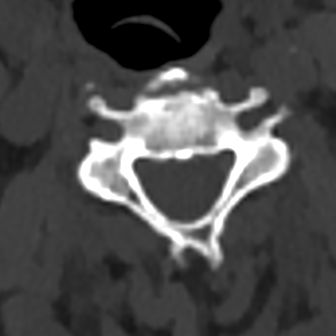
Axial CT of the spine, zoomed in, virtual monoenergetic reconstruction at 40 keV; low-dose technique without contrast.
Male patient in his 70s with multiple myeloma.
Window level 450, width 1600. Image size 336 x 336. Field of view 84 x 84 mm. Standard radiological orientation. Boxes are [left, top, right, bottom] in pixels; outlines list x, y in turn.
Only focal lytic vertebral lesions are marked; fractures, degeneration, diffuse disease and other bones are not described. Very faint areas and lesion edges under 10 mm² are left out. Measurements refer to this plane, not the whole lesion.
Region: cervical spine.
The vertebra's cross-section is at [79, 88, 288, 262].
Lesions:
Focal lytic lesion, 5 x 3 mm, at [196, 131, 214, 145].
In all, one focal lytic lesion on this image.